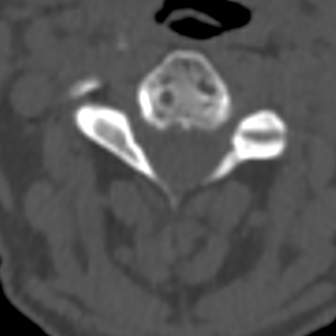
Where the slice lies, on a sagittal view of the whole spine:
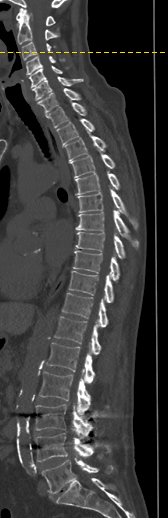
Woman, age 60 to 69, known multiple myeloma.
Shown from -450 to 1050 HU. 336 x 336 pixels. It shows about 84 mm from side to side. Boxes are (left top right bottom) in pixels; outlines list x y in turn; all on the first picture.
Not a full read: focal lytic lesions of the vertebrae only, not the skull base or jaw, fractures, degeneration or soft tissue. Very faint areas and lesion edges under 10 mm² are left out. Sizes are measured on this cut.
First image: axial CT of the spine, zoomed in, conventional image; non-contrast, dual-layer spectral CT.
Levels in the slice: C3 and C4.
The vertebra's cross-section is at (70 51 284 177).
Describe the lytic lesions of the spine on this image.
- Osteolytic lesion, 5 mm, at (197 78 215 94).